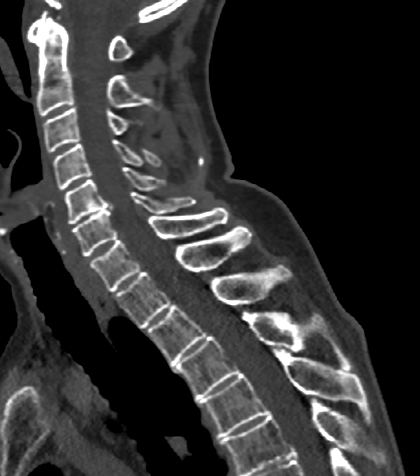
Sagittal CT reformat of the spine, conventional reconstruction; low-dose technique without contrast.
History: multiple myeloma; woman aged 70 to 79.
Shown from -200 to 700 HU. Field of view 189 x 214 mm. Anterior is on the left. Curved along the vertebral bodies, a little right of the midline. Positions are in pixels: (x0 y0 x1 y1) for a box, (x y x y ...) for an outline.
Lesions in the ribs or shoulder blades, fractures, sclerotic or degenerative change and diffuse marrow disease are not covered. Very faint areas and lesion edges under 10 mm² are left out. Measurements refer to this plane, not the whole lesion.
Vertebrae in view: C1 to T6.
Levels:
C1: (28 12 131 61)
C2: (37 18 153 115)
C3: (44 107 128 150)
C4: (53 140 159 189)
C5: (64 168 164 223)
C6: (73 192 195 256)
C7: (90 208 226 291)
T1: (116 227 250 327)
T2: (149 266 290 365)
T3: (174 313 349 400)
T4: (201 351 369 436)
T5: (222 401 384 475)
T6: (259 447 358 475)
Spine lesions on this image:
[{"label": "lytic lesion", "size": "6 mm", "location": "(46 73 56 86)"},
{"label": "lytic lesion", "size": "7 mm", "location": "(157 325 172 337)"},
{"label": "lytic lesion", "size": "7 mm", "location": "(178 317 189 327)"},
{"label": "lytic lesion", "size": "12 mm", "location": "(195 358 210 381)"},
{"label": "lytic lesion", "size": "18 mm", "location": "outline (256 324 266 324 271 328 275 328 282 335 288 337 290 342 270 340 262 334)"},
{"label": "lytic lesion", "size": "14 mm", "location": "(213 400 230 429)"},
{"label": "lytic lesion", "size": "12 mm", "location": "(248 453 273 465)"},
{"label": "lytic lesion", "size": "10 mm", "location": "(268 423 279 443)"}]